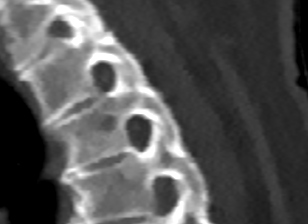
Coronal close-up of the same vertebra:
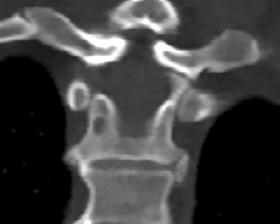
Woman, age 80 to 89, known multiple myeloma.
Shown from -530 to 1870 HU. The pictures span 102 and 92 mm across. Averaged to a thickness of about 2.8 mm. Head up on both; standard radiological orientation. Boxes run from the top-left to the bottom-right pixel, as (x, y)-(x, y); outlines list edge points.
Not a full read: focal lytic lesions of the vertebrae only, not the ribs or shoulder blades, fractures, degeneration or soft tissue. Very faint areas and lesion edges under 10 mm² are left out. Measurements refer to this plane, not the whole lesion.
Two enlarged CT reformats of a vertebra, sagittal then coronal, virtual monoenergetic reconstruction at 40 keV; low-dose technique without contrast.
Region: thoracic spine.
Centered on T3. Neighbors in view: T1, T2, T4 and T5.
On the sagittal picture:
| Label | Size on this cut | Position |
|---|---|---|
| focal osteolytic lesion | 0.6 x 0.4 cm | (100, 116)-(114, 130) |
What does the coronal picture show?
| Label | Size on this cut | Position |
|---|---|---|
| focal osteolytic lesion | 0.6 x 0.4 cm | (93, 118)-(106, 133) |
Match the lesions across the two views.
Sagittal (100, 116)-(114, 130) matches coronal (93, 118)-(106, 133); AP 5 mm, transverse 4 mm, craniocaudal 5 mm.